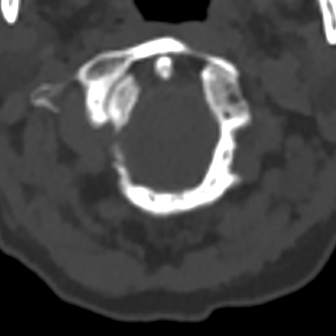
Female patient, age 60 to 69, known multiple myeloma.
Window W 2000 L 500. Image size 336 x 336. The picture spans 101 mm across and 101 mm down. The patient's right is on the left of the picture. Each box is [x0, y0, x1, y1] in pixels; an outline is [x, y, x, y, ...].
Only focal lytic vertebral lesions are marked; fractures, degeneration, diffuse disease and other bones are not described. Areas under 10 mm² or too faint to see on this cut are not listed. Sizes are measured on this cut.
Axial CT slice, enlarged on the vertebra, 40 keV virtual monoenergetic image; low-dose, no contrast.
The slice passes through C1.
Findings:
No lytic lesion is recorded on this cut.